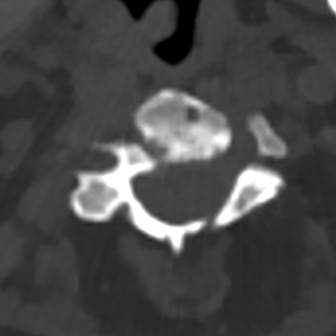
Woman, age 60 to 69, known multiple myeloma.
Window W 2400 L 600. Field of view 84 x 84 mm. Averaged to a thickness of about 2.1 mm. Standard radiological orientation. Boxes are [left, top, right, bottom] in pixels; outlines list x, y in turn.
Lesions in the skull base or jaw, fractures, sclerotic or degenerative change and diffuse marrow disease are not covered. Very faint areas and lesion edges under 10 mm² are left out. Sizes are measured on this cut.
Axial CT of the spine, zoomed in, 40 keV virtual monoenergetic image; low-dose, no contrast.
The slice cuts parts of C2 and C3.
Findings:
No lytic lesion was outlined on this cut.